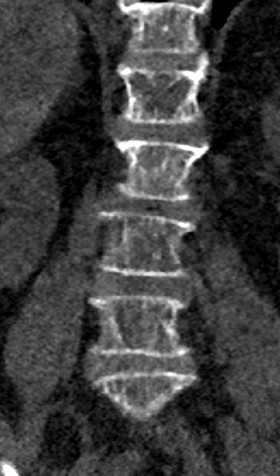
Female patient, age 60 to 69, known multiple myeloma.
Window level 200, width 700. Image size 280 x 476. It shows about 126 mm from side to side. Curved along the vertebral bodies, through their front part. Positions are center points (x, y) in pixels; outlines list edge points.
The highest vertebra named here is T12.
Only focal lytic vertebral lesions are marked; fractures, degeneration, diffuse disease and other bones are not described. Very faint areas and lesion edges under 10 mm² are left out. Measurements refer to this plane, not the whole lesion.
Coronal CT reformat of the spine, conventional image; unenhanced low-dose dual-energy scan.
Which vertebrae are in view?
Vertebrae in view: T12 to L5.
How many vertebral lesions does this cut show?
Four osteolytic lesions.
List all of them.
25 x 17 mm osteolytic lesion, outline (136, 73) (144, 75) (148, 82) (153, 85) (156, 84) (155, 76) (157, 75) (168, 75) (169, 81) (167, 83) (169, 85) (179, 81) (186, 83) (182, 86) (180, 93) (175, 96) (177, 99) (175, 99) (173, 94) (169, 96) (168, 110) (155, 109) (148, 111) (145, 107) (148, 98) (131, 83).
13 x 7 mm osteolytic lesion, at center (116, 231).
26 x 21 mm osteolytic lesion, outline (132, 217) (140, 219) (137, 223) (139, 225) (142, 225) (147, 219) (147, 226) (153, 237) (159, 235) (166, 236) (165, 243) (168, 249) (161, 250) (159, 247) (153, 249) (147, 268) (130, 268) (118, 265) (127, 264) (131, 260) (133, 255) (130, 251) (133, 246) (133, 238) (140, 233) (136, 227) (129, 224) (129, 218).
20 x 12 mm osteolytic lesion, in 2 parts (size of the first), center (129, 324) and center (158, 312).